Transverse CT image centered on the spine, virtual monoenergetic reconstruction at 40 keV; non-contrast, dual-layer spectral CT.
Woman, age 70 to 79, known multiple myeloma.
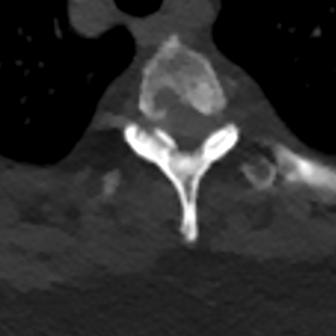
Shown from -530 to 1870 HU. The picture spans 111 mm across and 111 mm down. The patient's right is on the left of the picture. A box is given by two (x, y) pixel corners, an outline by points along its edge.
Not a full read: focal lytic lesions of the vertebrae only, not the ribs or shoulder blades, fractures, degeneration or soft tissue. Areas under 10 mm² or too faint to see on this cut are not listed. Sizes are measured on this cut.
Region: thoracic spine.
The vertebra's cross-section is at (131, 39)-(236, 241).
Findings:
Focal lytic lesion, 0.9 x 0.8 cm, at (154, 86)-(180, 109).
Summary: one focal lytic lesion.